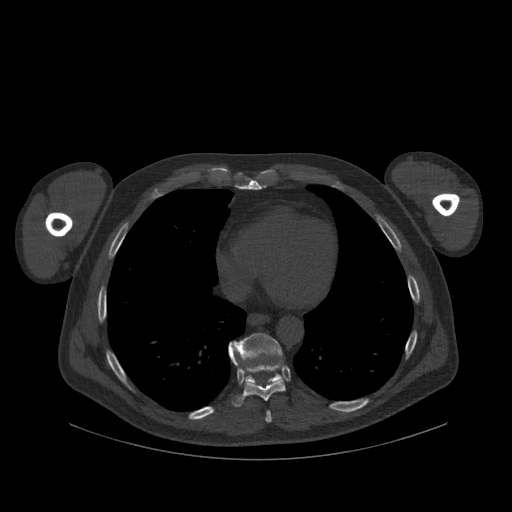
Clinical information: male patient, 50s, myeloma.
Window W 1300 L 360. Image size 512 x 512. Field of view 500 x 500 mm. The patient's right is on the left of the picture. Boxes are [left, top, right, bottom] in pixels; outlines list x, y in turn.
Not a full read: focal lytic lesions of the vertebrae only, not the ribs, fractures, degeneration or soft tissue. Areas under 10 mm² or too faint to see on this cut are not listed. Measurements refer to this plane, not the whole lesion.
Axial CT slice of the trunk, standard (polyenergetic) image; unenhanced low-dose dual-energy scan.
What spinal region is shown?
Region: thoracic spine.
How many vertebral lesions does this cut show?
No lytic lesion is recorded on this cut.